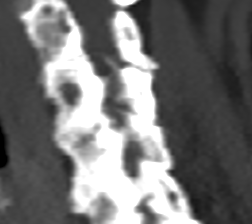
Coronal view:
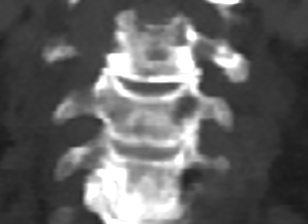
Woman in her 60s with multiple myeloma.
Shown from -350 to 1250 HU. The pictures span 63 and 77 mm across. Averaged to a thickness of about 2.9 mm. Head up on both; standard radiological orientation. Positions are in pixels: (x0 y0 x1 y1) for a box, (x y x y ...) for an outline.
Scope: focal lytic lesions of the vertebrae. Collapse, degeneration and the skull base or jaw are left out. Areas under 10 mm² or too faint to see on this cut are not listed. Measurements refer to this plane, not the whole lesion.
Two enlarged CT reformats of a vertebra, sagittal then coronal, 40 keV virtual monoenergetic image; unenhanced low-dose dual-energy scan.
The pictures show the cervical spine.
Centered on C4. Neighbors in view: C2, C3, C5 and C6.
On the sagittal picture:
6 mm focal lytic lesion, at (60 81 77 104).
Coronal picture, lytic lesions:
Focal lytic lesion, 7 mm, at (174 95 197 120).
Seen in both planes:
Sagittal (60 81 77 104) matches coronal (174 95 197 120); AP 4 mm, transverse 6 mm, craniocaudal 6 mm.